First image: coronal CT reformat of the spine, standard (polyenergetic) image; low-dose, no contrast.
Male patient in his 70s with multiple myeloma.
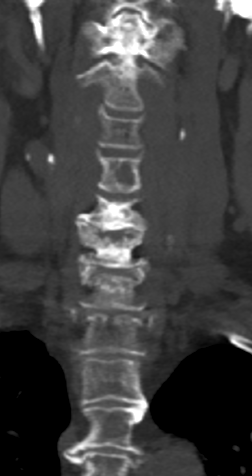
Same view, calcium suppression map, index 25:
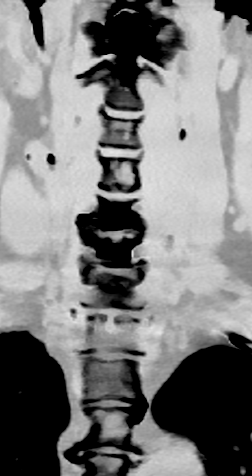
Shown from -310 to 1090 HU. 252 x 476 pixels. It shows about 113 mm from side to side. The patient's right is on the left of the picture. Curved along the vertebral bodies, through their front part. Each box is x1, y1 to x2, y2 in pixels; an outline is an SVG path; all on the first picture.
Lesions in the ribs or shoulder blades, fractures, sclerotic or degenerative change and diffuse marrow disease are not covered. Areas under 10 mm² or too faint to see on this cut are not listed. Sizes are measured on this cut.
The image shows C1 to T4.
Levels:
C1: x1=83 y1=14 x2=182 y2=65
C2: x1=77 y1=22 x2=156 y2=110
C3: x1=99 y1=106 x2=141 y2=148
C4: x1=98 y1=157 x2=141 y2=190
C5: x1=79 y1=197 x2=145 y2=233
C6: x1=76 y1=219 x2=170 y2=268
C7: x1=79 y1=262 x2=144 y2=310
T1: x1=78 y1=313 x2=142 y2=354
T2: x1=81 y1=359 x2=147 y2=407
T3: x1=68 y1=406 x2=145 y2=453
T4: x1=69 y1=453 x2=131 y2=475
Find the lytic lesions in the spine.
Osteolytic lesion, 1.3 x 0.8 cm, at x1=110 y1=164 x2=132 y2=184; attenuation near 80 HU. 0.7 x 0.4 cm osteolytic lesion, at x1=106 y1=323 x2=119 y2=332. 1.2 x 1.0 cm osteolytic lesion, at x1=102 y1=415 x2=126 y2=436; attenuation near 80 HU. 0.8 x 0.6 cm osteolytic lesion, at x1=107 y1=458 x2=123 y2=471.
Total: four osteolytic lesions.